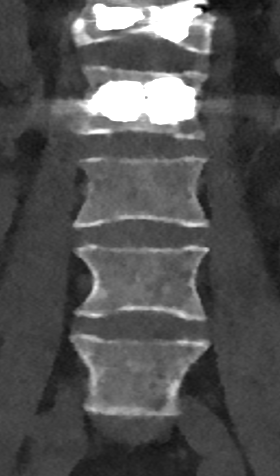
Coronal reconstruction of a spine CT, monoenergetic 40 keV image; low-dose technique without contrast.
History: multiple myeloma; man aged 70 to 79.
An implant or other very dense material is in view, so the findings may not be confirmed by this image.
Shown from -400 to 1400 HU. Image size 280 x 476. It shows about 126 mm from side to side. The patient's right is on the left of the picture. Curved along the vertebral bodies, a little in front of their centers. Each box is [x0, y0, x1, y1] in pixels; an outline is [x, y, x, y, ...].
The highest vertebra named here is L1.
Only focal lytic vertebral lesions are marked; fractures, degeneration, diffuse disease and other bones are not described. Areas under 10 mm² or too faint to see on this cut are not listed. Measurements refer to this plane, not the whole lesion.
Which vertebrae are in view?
Vertebrae in view: L1 to L5.
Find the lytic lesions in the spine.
No lytic lesion was outlined on this cut.